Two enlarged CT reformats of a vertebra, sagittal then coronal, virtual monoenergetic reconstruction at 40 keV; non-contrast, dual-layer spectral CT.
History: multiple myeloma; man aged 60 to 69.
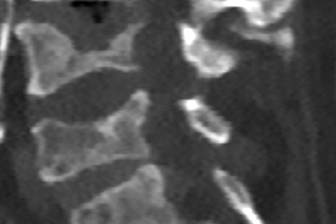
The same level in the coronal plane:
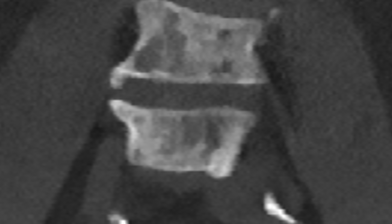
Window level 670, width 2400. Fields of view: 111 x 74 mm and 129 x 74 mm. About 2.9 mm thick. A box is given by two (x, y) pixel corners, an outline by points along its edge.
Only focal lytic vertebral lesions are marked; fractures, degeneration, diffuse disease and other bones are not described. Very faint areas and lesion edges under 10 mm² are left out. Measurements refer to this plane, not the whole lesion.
Region: lumbar spine.
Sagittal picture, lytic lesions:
- 24 x 14 mm focal osteolytic lesion, in 2 parts (size of the first), outline (50, 123) (67, 130) (79, 127) (97, 131) (102, 134) (103, 141) (97, 142) (92, 148) (87, 148) (83, 159) (74, 158) (71, 150) (64, 148) (64, 153) (53, 155) (52, 164) (39, 168) (39, 157) (45, 151) (42, 130) and (57, 162)-(67, 174).
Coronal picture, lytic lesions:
23 x 15 mm focal osteolytic lesion, outline (171, 10) (177, 13) (178, 18) (169, 28) (169, 34) (171, 35) (175, 30) (179, 37) (183, 35) (186, 37) (181, 50) (183, 66) (176, 62) (176, 53) (170, 47) (170, 42) (164, 34) (162, 46) (154, 50) (157, 56) (154, 67) (148, 72) (141, 67) (138, 69) (134, 65) (135, 51) (145, 47) (152, 37) (160, 37) (164, 34) (164, 26) (170, 20).
6 x 4 mm focal osteolytic lesion, at (214, 61)-(231, 72).
16 x 13 mm focal osteolytic lesion, at (182, 110)-(222, 153).